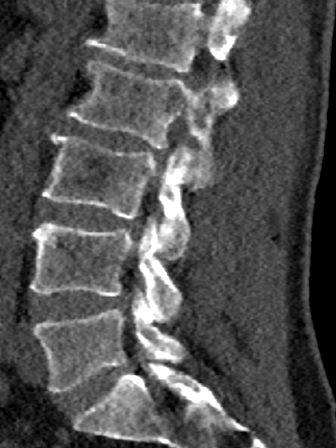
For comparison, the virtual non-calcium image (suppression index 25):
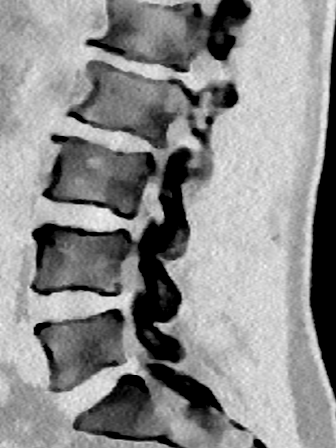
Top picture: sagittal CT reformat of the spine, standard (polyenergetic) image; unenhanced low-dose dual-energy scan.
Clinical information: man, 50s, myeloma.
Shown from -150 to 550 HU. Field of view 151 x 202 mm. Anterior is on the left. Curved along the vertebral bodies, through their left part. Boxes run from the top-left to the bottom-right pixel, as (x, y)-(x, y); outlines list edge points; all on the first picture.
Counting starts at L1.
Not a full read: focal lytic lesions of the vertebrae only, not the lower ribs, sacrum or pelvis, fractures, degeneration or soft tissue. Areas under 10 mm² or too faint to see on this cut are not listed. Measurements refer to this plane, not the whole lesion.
Levels shown: L1 to L5.
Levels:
L1: (86, 0)-(248, 100); L2: (69, 62)-(232, 186); L3: (43, 135)-(194, 259); L4: (30, 218)-(181, 321); L5: (34, 292)-(183, 391)
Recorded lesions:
| Finding | Size | Location |
|---|---|---|
| focal osteolytic lesion | 8 x 4 mm | (88, 156)-(102, 167) |